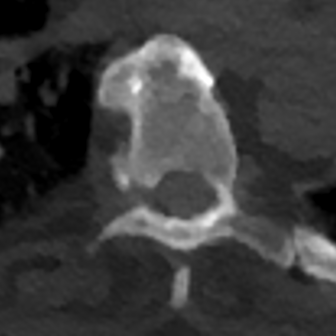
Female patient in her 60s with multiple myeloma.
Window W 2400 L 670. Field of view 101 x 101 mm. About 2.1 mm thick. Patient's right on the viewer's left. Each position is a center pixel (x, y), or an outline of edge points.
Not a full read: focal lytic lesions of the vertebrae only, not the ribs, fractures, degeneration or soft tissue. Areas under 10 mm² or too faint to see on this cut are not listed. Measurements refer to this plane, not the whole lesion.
Transverse CT image centered on the spine, monoenergetic 40 keV image; low-dose technique without contrast.
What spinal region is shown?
The slice lies in the thoracic spine.
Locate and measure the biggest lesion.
- Focal osteolytic lesion, 8 by 7 mm, at center (161, 72).